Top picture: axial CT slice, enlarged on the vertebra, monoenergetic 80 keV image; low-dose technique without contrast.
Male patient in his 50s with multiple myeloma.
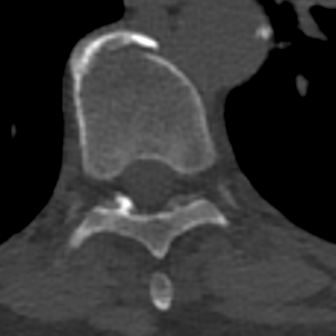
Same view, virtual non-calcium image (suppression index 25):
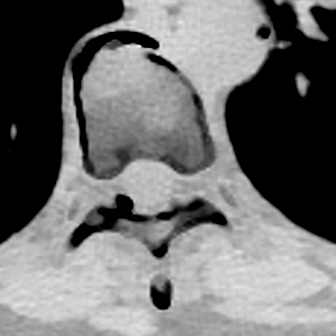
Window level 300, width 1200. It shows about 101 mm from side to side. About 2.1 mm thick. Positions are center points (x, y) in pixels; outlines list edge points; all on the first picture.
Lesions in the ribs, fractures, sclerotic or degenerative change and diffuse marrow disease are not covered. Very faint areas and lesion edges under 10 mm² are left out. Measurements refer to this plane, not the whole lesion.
The slice lies in the thoracic spine.
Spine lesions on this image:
Focal lytic lesion, 24 x 15 mm, at center (123, 70).
In all, one focal lytic lesion on this image.